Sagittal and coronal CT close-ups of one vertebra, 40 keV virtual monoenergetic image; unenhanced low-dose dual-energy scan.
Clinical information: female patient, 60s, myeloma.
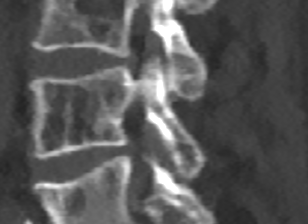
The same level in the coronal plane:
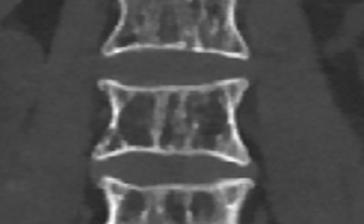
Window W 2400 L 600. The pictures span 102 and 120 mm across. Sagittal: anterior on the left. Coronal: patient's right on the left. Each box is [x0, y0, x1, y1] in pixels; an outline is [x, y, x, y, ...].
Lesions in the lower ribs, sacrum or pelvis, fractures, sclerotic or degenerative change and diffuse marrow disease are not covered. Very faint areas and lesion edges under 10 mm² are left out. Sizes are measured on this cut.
Region: lumbar spine.
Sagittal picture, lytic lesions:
Partly visible focal lytic lesion, seen as 2 separate areas, [74, 0, 123, 41] and [59, 18, 82, 42]. 24 x 18 mm focal lytic lesion, outline [48, 84, 76, 85, 87, 91, 88, 103, 97, 107, 91, 121, 94, 133, 92, 139, 84, 136, 74, 143, 64, 137, 51, 150, 45, 146, 41, 133, 47, 124, 47, 115, 53, 108, 49, 100, 56, 94, 54, 90, 45, 89]. Focal lytic lesion, 9 x 6 mm, at [66, 189, 85, 214].
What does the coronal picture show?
Partly visible focal lytic lesion, seen as 4 separate areas, [198, 0, 224, 47], [157, 6, 179, 41], outline [136, 12, 143, 16, 143, 21, 137, 24, 133, 16, 129, 18, 129, 21, 132, 30, 139, 37, 126, 46, 119, 46, 115, 40, 121, 33, 127, 16] and [189, 0, 200, 17]. 23 x 14 mm focal lytic lesion, seen as 3 separate areas, of which the first was measured, [107, 92, 153, 150], [185, 90, 230, 148] and outline [171, 95, 176, 95, 176, 107, 171, 115, 171, 122, 174, 131, 182, 135, 182, 143, 172, 142, 162, 145, 160, 137, 166, 122, 166, 108]. Partly visible focal lytic lesion, seen as 2 separate areas, [166, 193, 215, 223] and [121, 191, 144, 221].